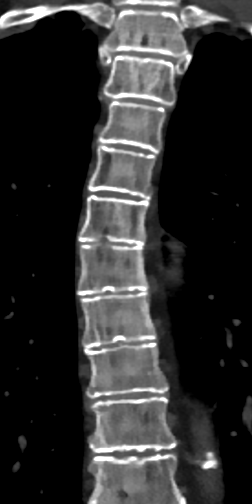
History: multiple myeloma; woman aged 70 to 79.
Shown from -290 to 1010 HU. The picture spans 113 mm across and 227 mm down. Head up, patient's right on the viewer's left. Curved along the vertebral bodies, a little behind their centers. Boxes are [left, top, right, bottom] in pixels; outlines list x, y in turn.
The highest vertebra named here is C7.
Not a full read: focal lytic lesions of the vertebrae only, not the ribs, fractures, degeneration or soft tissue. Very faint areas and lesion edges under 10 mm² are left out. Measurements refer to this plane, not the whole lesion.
Coronal reconstruction of a spine CT, 40 keV virtual monoenergetic image; low-dose technique without contrast.
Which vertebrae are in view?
Levels shown: C7 to T10.
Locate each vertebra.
C7: [113, 0, 180, 5]
T1: [106, 9, 185, 56]
T2: [104, 56, 176, 103]
T3: [98, 101, 165, 151]
T4: [87, 147, 154, 197]
T5: [78, 195, 148, 243]
T6: [78, 244, 147, 294]
T7: [82, 293, 156, 346]
T8: [87, 345, 168, 395]
T9: [89, 398, 176, 451]
T10: [89, 455, 183, 503]
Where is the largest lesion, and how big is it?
Osteolytic lesion, 15 x 5 mm, at [96, 153, 110, 184].
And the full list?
Osteolytic lesion, 6 x 3 mm, at [162, 83, 169, 94].
Osteolytic lesion, 15 x 5 mm, at [96, 153, 110, 184].
Osteolytic lesion, 13 x 3 mm, at [130, 207, 137, 234].
Osteolytic lesion, 8 x 5 mm, at [145, 464, 156, 481].